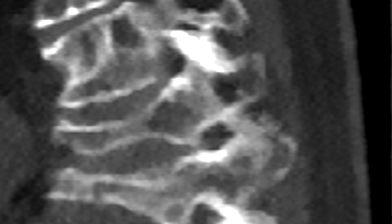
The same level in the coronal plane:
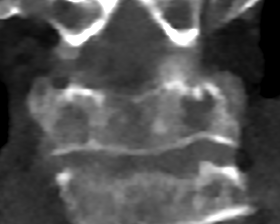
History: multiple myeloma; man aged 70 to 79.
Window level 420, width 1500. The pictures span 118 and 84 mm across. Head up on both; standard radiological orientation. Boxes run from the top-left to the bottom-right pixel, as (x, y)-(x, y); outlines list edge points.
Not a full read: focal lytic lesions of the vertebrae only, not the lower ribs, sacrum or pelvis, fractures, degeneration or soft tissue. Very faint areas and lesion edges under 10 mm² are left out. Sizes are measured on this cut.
Sagittal and coronal CT close-ups of one vertebra, monoenergetic 40 keV image; non-contrast, dual-layer spectral CT.
The pictures show the thoracic and lumbar spine.
The pictures are centered on T12. Also in view: T10, T11 and L1.
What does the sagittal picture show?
Partly shown focal lytic lesion, at (45, 0)-(66, 15).
6 by 4 mm focal lytic lesion, at (80, 34)-(92, 53).
10 by 8 mm focal lytic lesion, at (112, 18)-(140, 46).
Partly shown focal lytic lesion, at (180, 0)-(221, 11).
14 by 9 mm focal lytic lesion, at (148, 101)-(189, 131).
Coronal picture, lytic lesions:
8 by 7 mm focal lytic lesion, at (164, 4)-(189, 28).
12 by 9 mm focal lytic lesion, at (181, 95)-(214, 131).
14 by 6 mm focal lytic lesion, at (127, 195)-(172, 214).
6 by 4 mm focal lytic lesion, at (203, 183)-(221, 197).
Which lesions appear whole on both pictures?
The lesion at (112, 18)-(140, 46) (sagittal) is the one at (164, 4)-(189, 28) (coronal): 8 mm front to back, 8 mm side to side, 8 mm tall.
Sagittal (148, 101)-(189, 131) matches coronal (181, 95)-(214, 131); AP 12 mm, transverse 10 mm, craniocaudal 11 mm.